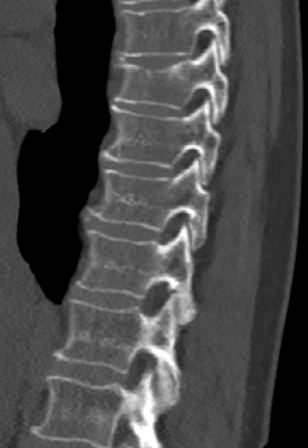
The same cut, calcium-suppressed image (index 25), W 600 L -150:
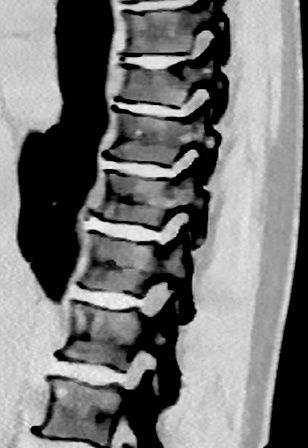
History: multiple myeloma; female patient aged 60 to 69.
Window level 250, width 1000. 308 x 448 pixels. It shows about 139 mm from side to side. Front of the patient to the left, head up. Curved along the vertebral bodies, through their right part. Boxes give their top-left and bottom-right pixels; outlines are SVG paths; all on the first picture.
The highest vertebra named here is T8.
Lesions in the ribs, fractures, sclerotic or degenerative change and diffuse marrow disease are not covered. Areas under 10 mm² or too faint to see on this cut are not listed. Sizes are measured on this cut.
Top picture: sagittal CT reformat of the spine, 120 keV virtual monoenergetic image; unenhanced low-dose dual-energy scan.
Vertebrae in view: T8 to L2.
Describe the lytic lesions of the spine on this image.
Focal osteolytic lesion, 8 x 4 mm, at x1=77 y1=310 x2=85 y2=327. Focal osteolytic lesion, 8 x 5 mm, at x1=91 y1=314 x2=102 y2=331. Focal osteolytic lesion, 11 x 6 mm, at x1=112 y1=324 x2=136 y2=337.
Total: three focal osteolytic lesions. The largest measures 11 x 6 mm.